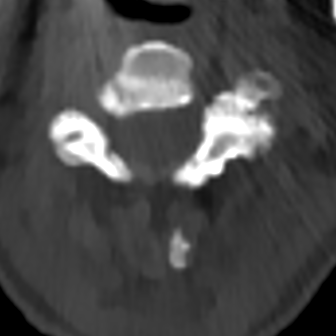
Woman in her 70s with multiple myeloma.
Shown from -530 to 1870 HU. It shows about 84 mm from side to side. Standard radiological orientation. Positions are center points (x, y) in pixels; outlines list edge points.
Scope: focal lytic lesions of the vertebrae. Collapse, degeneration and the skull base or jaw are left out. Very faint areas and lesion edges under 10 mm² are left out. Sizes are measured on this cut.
Axial CT of the spine, zoomed in, monoenergetic 40 keV image; low-dose technique without contrast.
Levels in the slice: C2 and C3.
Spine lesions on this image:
No lytic lesion is recorded on this cut.